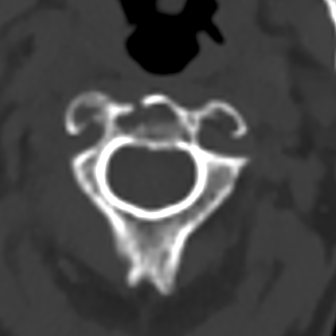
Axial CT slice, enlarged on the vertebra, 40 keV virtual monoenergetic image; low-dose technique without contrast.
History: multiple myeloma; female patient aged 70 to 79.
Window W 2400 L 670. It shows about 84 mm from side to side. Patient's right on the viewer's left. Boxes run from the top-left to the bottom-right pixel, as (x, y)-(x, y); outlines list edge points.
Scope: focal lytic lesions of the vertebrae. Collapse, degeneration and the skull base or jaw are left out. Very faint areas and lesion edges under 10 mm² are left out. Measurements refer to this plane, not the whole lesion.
The slice passes through C2.
Spine lesions on this image:
[{"label": "focal osteolytic lesion", "size": "15 by 6 mm", "location": "(117, 103)-(175, 130)"}]